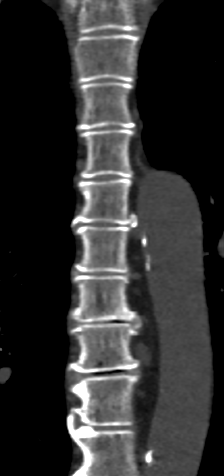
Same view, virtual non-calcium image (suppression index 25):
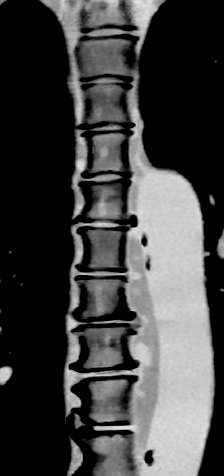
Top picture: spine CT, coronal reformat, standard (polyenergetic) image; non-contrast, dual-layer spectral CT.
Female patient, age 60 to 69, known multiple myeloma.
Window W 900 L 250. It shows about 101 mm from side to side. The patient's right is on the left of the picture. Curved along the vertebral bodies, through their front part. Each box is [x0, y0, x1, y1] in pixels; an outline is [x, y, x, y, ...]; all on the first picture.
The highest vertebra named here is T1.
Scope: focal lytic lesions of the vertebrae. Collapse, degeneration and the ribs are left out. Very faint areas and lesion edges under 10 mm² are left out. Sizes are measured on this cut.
Levels shown: T1 to T10.
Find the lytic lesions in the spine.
| Label | Size on this cut | Position |
|---|---|---|
| osteolytic lesion | 10 x 3 mm | [96, 288, 103, 310] |
| osteolytic lesion | 6 x 4 mm | [97, 440, 108, 449] |